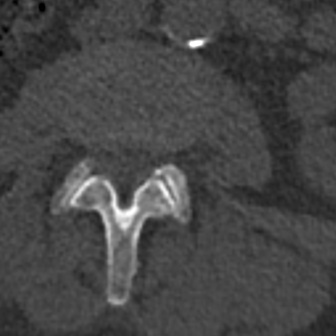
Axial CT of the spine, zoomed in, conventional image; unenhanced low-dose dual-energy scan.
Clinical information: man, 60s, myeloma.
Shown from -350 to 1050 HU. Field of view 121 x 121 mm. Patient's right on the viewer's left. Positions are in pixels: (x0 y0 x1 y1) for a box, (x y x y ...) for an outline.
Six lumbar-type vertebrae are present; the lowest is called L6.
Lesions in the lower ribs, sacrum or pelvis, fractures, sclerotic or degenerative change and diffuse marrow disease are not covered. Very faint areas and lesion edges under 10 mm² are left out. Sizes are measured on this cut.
The slice lies in the lumbar spine.
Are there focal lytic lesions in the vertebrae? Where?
No focal lytic lesion is marked on this image.